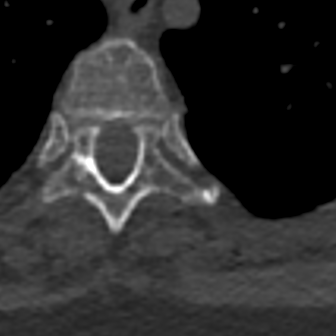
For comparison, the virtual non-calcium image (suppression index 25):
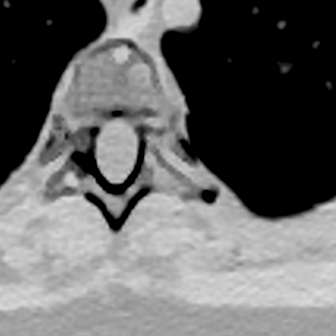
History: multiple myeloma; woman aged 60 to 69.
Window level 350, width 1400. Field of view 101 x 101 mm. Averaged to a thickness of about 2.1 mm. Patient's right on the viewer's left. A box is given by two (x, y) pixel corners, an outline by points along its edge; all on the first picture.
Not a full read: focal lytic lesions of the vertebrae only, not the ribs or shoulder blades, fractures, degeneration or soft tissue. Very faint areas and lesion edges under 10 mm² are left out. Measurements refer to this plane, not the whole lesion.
First image: transverse CT image centered on the spine, conventional image; non-contrast, dual-layer spectral CT.
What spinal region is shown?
Region: thoracic spine.
The slice cuts parts of T2 and T3.
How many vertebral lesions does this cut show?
One focal osteolytic lesion.
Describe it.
0.5 x 0.4 cm focal osteolytic lesion, at (112, 48)-(127, 63).